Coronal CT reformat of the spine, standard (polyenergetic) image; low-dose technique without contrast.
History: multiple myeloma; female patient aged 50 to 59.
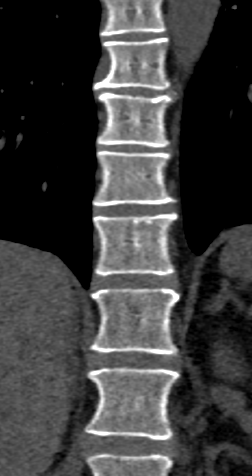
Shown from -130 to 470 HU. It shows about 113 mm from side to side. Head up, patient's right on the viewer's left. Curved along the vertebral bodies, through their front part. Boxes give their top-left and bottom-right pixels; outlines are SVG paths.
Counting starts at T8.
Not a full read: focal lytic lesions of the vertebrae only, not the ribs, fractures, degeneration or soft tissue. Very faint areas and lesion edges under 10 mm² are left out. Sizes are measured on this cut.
The image shows T8 to L3.
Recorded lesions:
[{"label": "focal lytic lesion", "size": "0.8 x 0.4 cm", "location": "x1=127 y1=2 x2=135 y2=20"},
{"label": "focal lytic lesion", "size": "0.9 x 0.4 cm", "location": "x1=130 y1=53 x2=139 y2=73"},
{"label": "focal lytic lesion", "size": "0.8 x 0.5 cm", "location": "in 2 parts (size of the first), x1=118 y1=104 x2=128 y2=120 and x1=140 y1=116 x2=150 y2=129"},
{"label": "focal lytic lesion", "size": "1.4 x 0.5 cm", "location": "x1=129 y1=305 x2=140 y2=334"}]